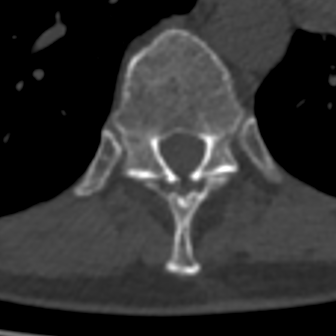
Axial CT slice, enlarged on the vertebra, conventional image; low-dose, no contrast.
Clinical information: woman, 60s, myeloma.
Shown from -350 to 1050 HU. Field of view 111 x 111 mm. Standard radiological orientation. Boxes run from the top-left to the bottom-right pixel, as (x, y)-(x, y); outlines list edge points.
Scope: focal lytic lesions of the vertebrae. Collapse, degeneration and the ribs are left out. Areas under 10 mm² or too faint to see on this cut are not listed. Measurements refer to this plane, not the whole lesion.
The slice lies in the thoracic spine.
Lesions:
Focal osteolytic lesion, 6 x 5 mm, at (161, 77)-(177, 94).
Summary: one focal osteolytic lesion.